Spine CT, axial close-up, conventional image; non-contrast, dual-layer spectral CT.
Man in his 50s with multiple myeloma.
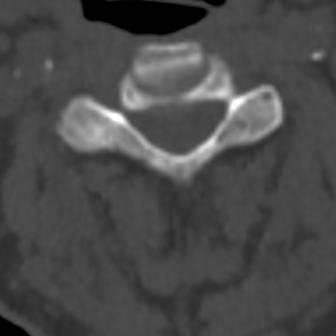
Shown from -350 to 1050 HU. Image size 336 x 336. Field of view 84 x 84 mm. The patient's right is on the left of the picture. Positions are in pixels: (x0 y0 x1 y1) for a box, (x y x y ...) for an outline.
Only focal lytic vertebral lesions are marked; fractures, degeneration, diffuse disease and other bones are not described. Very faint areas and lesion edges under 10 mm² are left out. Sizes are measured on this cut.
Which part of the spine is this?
Region: cervical spine.
The slice cuts parts of C3 and C4.
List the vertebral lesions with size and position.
No lytic lesion is recorded on this cut.